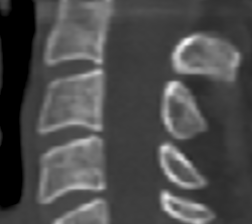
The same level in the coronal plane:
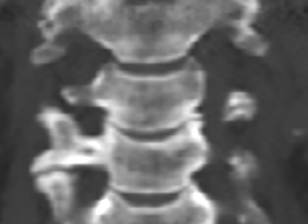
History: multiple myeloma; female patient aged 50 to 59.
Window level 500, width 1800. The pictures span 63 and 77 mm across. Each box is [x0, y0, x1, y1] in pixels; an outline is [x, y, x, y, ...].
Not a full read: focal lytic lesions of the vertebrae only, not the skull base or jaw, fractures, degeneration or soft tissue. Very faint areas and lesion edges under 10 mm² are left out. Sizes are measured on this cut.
Two enlarged CT reformats of a vertebra, sagittal then coronal, conventional image; unenhanced low-dose dual-energy scan.
Cervical spine.
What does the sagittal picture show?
No lytic lesion is recorded on this cut.
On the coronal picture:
No lytic lesion is recorded on this cut.